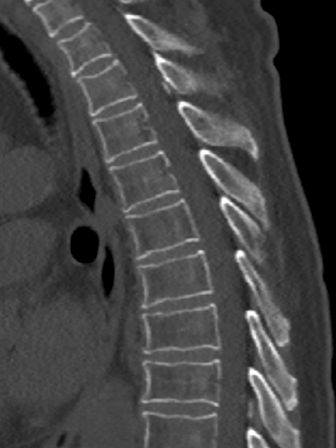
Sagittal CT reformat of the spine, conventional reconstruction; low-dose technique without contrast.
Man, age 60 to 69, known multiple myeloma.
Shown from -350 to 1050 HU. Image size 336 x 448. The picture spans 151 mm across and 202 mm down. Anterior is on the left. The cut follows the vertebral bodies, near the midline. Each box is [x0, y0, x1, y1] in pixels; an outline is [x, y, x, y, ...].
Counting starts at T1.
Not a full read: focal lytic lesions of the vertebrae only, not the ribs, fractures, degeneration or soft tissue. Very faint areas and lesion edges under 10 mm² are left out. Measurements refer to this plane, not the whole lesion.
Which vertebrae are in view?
Vertebrae in view: T1 to T10.
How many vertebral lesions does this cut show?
Six focal osteolytic lesions.
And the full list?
- Focal osteolytic lesion, 5 by 2 mm, at [74, 51, 79, 62].
- Focal osteolytic lesion, 10 by 6 mm, at [137, 119, 150, 139].
- Focal osteolytic lesion, 9 by 5 mm, at [139, 231, 151, 249].
- Focal osteolytic lesion, 9 by 5 mm, at [181, 217, 191, 237].
- Focal osteolytic lesion, 9 by 5 mm, at [207, 375, 218, 394].
- Focal osteolytic lesion, partly visible, at [149, 416, 167, 447].